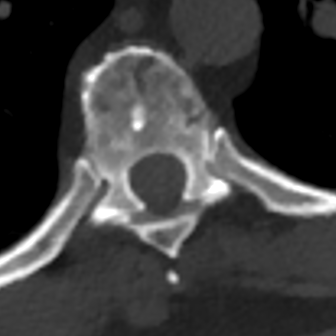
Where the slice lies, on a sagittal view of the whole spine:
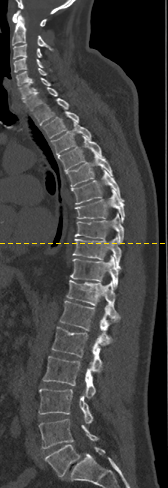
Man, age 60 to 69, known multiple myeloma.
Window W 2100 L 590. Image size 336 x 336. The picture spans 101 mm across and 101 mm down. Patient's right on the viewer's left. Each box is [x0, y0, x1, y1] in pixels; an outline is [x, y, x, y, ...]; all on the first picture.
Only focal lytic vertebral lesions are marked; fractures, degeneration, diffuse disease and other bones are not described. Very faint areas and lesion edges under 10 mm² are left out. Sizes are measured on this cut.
First image: axial CT of the spine, zoomed in, virtual monoenergetic reconstruction at 40 keV; unenhanced low-dose dual-energy scan.
The slice cuts parts of T8 and T9.
Recorded lesions:
6 x 4 mm focal osteolytic lesion, at [94, 93, 110, 110]. Focal osteolytic lesion, 11 x 5 mm, outline [148, 56, 152, 57, 152, 63, 143, 73, 142, 89, 138, 90, 134, 66, 139, 59]. Focal osteolytic lesion, 5 x 4 mm, at [176, 98, 191, 110].
Total: three focal osteolytic lesions. Largest: 11 x 5 mm.